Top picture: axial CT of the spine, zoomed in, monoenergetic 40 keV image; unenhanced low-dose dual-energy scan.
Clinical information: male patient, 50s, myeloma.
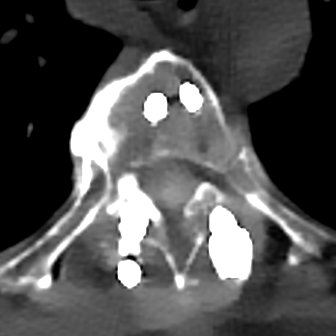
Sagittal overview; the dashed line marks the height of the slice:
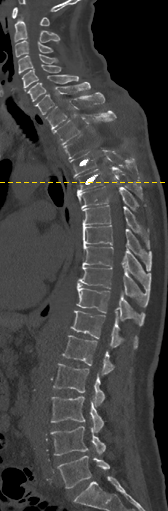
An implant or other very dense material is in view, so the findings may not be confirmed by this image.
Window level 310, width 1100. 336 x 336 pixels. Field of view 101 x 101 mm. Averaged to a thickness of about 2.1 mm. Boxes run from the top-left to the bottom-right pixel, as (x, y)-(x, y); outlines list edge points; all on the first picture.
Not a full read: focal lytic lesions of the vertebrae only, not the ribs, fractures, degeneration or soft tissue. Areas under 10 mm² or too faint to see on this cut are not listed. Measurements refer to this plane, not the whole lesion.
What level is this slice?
This is T5.
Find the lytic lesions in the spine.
No lytic lesion is recorded on this cut.